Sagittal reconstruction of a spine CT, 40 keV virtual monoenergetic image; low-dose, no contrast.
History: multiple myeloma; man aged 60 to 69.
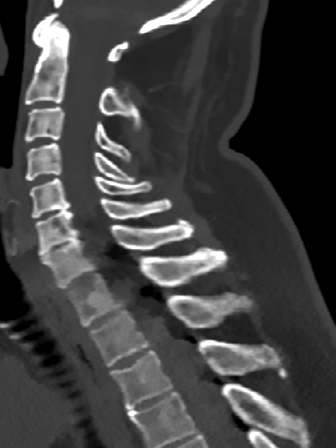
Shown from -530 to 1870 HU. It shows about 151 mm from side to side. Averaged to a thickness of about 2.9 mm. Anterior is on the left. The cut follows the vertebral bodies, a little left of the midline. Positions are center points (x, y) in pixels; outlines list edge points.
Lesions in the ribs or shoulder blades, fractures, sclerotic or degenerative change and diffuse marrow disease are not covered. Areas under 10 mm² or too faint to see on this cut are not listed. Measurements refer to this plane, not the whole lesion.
The image shows C1 to T5.
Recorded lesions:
| Label | Size on this cut | Position |
|---|---|---|
| osteolytic lesion | 4 by 3 mm | center (55, 223) |